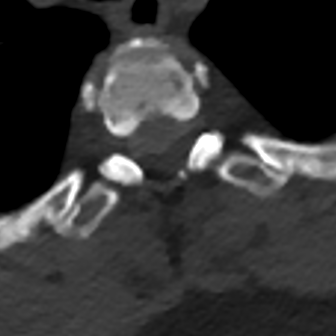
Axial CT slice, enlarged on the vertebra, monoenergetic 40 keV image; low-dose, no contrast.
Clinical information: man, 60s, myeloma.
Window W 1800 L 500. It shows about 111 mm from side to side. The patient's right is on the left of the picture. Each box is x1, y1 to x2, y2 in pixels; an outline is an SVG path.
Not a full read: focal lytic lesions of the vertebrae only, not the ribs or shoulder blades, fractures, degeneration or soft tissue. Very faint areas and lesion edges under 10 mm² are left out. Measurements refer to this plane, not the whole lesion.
The slice lies in the thoracic spine.
The slice cuts parts of T2 and T3.
Spine lesions on this image:
No focal lytic lesion is marked on this image.